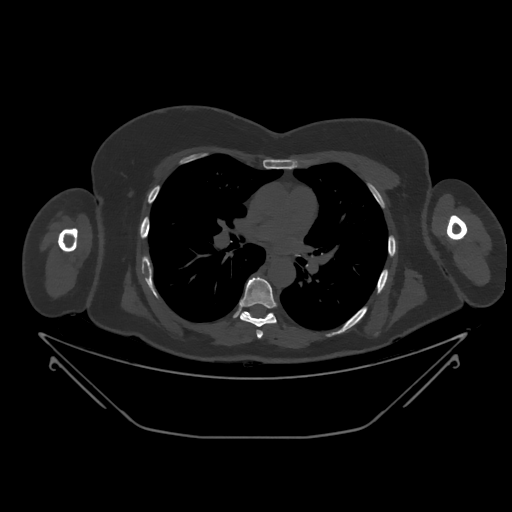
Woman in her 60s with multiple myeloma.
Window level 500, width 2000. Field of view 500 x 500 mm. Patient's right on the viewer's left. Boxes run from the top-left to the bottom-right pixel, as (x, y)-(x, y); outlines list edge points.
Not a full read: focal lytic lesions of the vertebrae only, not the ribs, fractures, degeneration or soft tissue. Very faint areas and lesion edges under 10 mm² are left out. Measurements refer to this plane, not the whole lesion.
CT, axial slice, full field of view, monoenergetic 40 keV image; non-contrast, dual-layer spectral CT.
Thoracic spine.
Vertebra: (240, 277)-(275, 325).
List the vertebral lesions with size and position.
No focal lytic lesion is marked on this image.